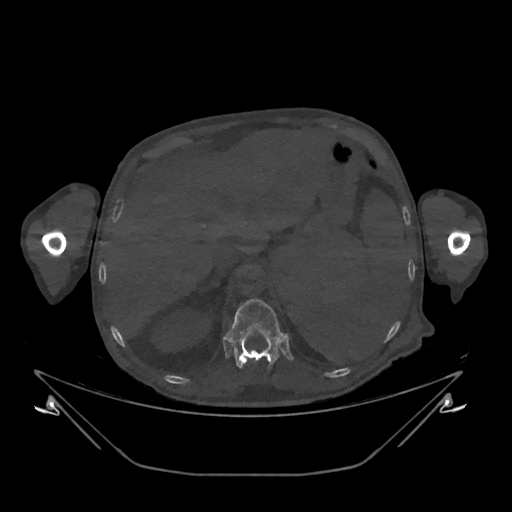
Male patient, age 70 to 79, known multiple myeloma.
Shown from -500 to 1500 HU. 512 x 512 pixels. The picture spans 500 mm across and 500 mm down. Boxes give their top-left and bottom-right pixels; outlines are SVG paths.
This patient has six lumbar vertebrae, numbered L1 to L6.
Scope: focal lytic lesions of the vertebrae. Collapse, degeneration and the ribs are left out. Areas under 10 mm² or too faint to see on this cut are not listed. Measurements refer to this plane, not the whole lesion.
CT, axial slice, full field of view, virtual monoenergetic reconstruction at 40 keV; unenhanced low-dose dual-energy scan.
Thoracic spine.
Vertebra: x1=227 y1=299 x2=281 y2=367.
Recorded lesions:
| Finding | Size | Location |
|---|---|---|
| osteolytic lesion | 11 x 5 mm | x1=236 y1=342 x2=242 y2=351 |
| osteolytic lesion | 16 x 9 mm | seen as 2 separate areas, of which the first was measured, x1=246 y1=303 x2=260 y2=312 and x1=259 y1=308 x2=264 y2=320 |